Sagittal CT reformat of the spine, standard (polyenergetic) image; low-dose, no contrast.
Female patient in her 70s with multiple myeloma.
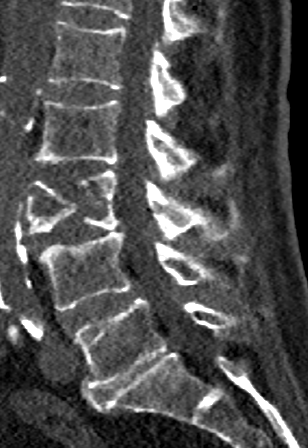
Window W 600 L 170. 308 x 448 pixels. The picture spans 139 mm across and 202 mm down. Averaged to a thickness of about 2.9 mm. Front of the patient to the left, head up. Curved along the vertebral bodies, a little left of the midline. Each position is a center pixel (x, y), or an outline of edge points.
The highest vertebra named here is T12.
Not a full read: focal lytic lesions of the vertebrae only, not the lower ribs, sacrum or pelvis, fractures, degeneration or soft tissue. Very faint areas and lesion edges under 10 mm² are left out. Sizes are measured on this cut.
Levels shown: T12 to L5.
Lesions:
30 x 17 mm osteolytic lesion, seen as 2 separate areas, of which the first was measured, outline (48, 181) (72, 181) (78, 188) (84, 188) (87, 196) (93, 195) (88, 189) (91, 181) (94, 181) (96, 188) (101, 192) (100, 197) (102, 198) (96, 202) (106, 213) (105, 216) (102, 219) (90, 216) (70, 217) (78, 210) (77, 204) (66, 199) (57, 189) (49, 186) (47, 184) and outline (35, 186) (42, 191) (43, 196) (53, 197) (59, 204) (64, 206) (51, 215) (39, 215) (37, 212) (33, 211) (32, 207) (37, 196) (32, 194) (30, 189).
Summary: one osteolytic lesion.